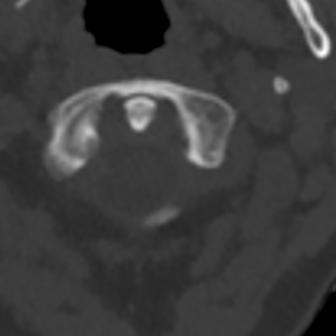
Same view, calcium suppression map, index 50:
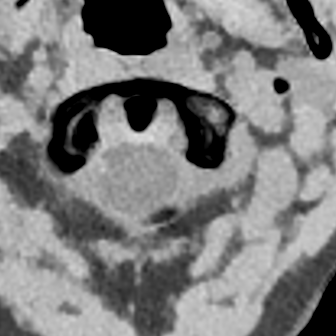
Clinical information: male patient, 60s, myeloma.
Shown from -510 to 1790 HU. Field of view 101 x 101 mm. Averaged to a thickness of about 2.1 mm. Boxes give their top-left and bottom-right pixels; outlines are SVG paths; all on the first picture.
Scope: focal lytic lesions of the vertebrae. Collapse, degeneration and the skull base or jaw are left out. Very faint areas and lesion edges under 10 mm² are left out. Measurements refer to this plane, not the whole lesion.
Top picture: spine CT, axial close-up, standard (polyenergetic) image; unenhanced low-dose dual-energy scan.
The slice cuts parts of C1 and C2.
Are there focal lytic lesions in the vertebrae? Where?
No focal lytic lesion is marked on this image.